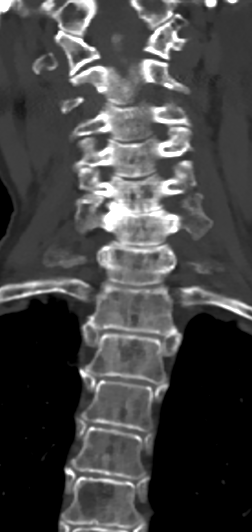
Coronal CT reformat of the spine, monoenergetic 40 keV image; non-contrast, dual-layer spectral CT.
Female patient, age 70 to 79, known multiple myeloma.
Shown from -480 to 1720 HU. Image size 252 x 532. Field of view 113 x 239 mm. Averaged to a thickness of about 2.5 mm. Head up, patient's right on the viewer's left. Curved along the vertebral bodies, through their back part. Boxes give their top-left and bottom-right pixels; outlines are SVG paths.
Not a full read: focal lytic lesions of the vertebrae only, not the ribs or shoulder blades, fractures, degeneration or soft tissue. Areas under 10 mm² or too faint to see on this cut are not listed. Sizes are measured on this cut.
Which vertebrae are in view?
Levels shown: C1 to T6.
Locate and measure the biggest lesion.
Lytic lesion, 16 by 11 mm, at x1=80 y1=483 x2=108 y2=513.
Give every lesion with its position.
- Lytic lesion, 4 by 3 mm, at x1=131 y1=314 x2=137 y2=323.
- Lytic lesion, 13 by 11 mm, at x1=118 y1=341 x2=145 y2=365.
- Lytic lesion, 16 by 11 mm, at x1=80 y1=483 x2=108 y2=513.